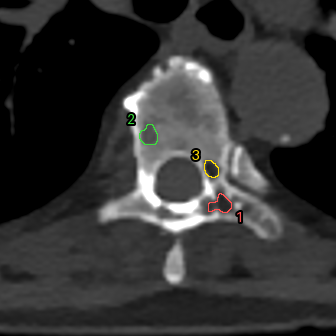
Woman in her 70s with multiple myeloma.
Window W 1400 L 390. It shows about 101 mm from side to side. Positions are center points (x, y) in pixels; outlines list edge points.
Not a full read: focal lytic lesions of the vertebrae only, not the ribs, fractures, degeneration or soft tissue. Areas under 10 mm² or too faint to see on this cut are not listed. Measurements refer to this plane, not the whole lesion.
Axial CT slice, enlarged on the vertebra, virtual monoenergetic reconstruction at 40 keV; low-dose, no contrast.
The slice lies in the thoracic spine.
Levels in the slice: T5 and T6.
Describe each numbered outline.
1. 7 x 5 mm osteolytic lesion, at center (219, 202).
2. Osteolytic lesion, 6 x 5 mm, at center (148, 134).
3. 5 x 4 mm osteolytic lesion, at center (211, 168).